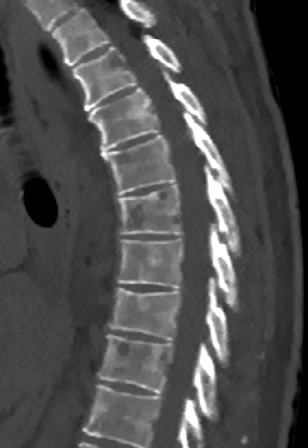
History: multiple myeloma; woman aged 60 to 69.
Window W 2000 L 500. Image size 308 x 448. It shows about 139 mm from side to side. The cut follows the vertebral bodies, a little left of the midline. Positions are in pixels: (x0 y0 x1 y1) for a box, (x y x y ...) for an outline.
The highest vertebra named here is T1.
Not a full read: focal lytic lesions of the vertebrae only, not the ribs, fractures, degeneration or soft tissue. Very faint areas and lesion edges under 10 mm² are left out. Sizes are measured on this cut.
Spine CT, sagittal reformat, virtual monoenergetic reconstruction at 40 keV; non-contrast, dual-layer spectral CT.
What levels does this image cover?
The image shows T1 to T10.
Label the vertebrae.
T1: (26 0 74 30); T2: (52 0 153 65); T3: (74 35 179 110); T4: (89 74 205 152); T5: (102 114 229 194); T6: (119 167 238 250); T7: (117 231 236 305); T8: (109 279 227 361); T9: (98 336 214 416); T10: (83 386 201 447)
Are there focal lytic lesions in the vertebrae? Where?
5 by 4 mm focal osteolytic lesion, at (111 57 121 66).
11 by 7 mm focal osteolytic lesion, at (128 205 144 227).
6 by 5 mm focal osteolytic lesion, at (118 343 128 355).
Partly shown focal osteolytic lesion, at (189 437 197 447).